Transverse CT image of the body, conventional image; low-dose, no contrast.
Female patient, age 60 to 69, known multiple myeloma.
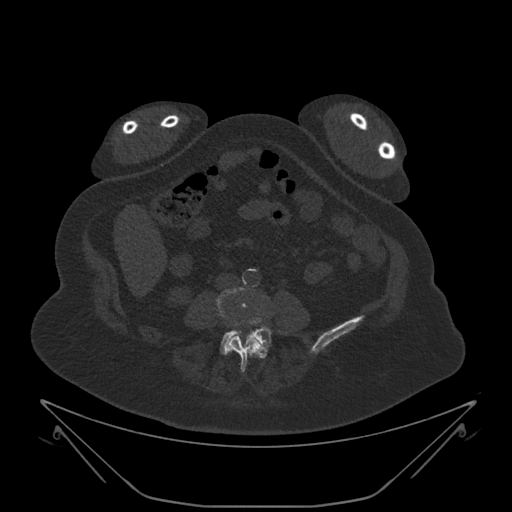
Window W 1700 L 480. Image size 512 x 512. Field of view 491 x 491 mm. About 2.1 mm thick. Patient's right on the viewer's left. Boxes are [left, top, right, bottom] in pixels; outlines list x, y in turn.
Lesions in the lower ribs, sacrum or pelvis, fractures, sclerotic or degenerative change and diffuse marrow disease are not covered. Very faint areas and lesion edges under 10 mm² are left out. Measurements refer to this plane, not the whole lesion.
The slice lies in the lumbar spine.
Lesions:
No focal lytic lesion is marked on this image.